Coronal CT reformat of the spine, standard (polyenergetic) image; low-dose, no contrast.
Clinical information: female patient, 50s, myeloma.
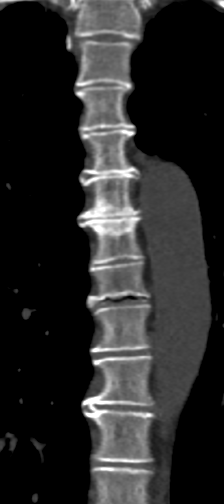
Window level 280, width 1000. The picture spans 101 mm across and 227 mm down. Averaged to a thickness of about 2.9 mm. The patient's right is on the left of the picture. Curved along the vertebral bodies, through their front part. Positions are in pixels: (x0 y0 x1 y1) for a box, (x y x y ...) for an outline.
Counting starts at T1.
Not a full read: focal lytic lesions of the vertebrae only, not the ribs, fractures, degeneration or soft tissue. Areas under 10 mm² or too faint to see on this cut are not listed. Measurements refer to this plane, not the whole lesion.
Vertebrae in view: T1 to T11.
Vertebrae:
T1: (75 0 140 38); T2: (77 41 130 85); T3: (77 87 132 130); T4: (84 131 135 173); T5: (81 174 137 217); T6: (80 218 141 261); T7: (90 263 148 301); T8: (93 304 148 351); T9: (84 356 152 405); T10: (86 410 152 462); T11: (92 468 150 503)
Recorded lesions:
[{"label": "osteolytic lesion", "size": "0.5 x 0.3 cm", "location": "(103 181 112 191)"},
{"label": "osteolytic lesion", "size": "0.8 x 0.4 cm", "location": "(112 272 121 288)"},
{"label": "osteolytic lesion", "size": "1.1 x 0.7 cm", "location": "(114 425 132 442)"}]